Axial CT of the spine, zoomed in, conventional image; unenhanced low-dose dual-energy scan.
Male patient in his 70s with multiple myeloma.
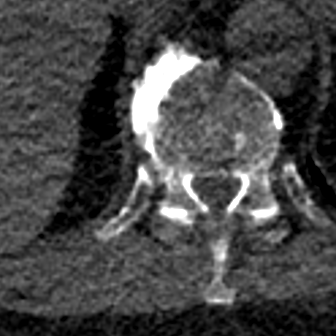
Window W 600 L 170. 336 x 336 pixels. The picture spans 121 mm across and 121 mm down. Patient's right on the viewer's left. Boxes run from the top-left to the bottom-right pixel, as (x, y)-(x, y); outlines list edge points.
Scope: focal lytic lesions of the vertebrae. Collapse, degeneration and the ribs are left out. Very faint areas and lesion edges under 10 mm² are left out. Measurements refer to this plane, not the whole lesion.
Region: thoracic spine.
Vertebra: (130, 47)-(281, 239).
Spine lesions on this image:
9 mm focal osteolytic lesion, seen as 2 separate areas, of which the first was measured, (209, 69)-(227, 92) and (236, 88)-(251, 99).
Total: one focal osteolytic lesion.